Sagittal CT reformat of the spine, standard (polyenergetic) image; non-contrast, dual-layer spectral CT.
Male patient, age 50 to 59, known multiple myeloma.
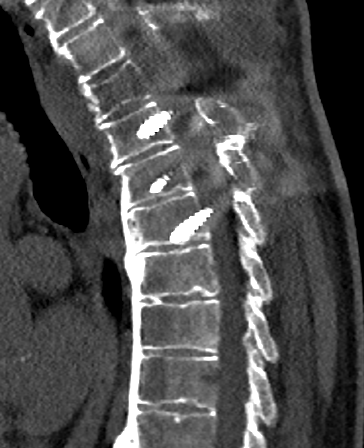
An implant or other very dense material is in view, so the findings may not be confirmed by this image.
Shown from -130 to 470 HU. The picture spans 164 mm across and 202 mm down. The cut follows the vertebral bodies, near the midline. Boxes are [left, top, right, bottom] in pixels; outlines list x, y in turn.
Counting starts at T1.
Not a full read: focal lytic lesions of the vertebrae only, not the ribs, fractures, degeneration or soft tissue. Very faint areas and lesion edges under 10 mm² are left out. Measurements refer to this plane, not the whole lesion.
Vertebrae in view: T1 to T10.
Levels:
T1: [35, 0, 95, 46]
T2: [56, 0, 210, 81]
T3: [84, 61, 153, 121]
T4: [100, 99, 249, 166]
T5: [116, 141, 259, 209]
T6: [121, 190, 263, 262]
T7: [126, 234, 271, 303]
T8: [133, 293, 277, 361]
T9: [129, 345, 277, 424]
T10: [117, 403, 265, 447]
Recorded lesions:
| Finding | Size | Location |
|---|---|---|
| osteolytic lesion | 0.9 x 0.5 cm | [76, 55, 91, 74] |
| osteolytic lesion | 1.3 x 1.0 cm | [141, 272, 167, 293] |
| osteolytic lesion | 2.0 x 1.4 cm | [141, 306, 171, 345] |
| osteolytic lesion | 2.0 x 1.2 cm | [139, 357, 165, 401] |